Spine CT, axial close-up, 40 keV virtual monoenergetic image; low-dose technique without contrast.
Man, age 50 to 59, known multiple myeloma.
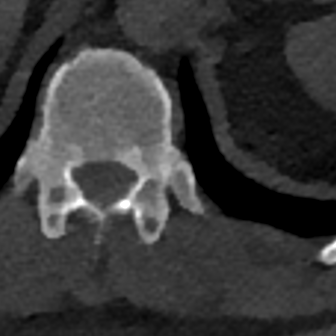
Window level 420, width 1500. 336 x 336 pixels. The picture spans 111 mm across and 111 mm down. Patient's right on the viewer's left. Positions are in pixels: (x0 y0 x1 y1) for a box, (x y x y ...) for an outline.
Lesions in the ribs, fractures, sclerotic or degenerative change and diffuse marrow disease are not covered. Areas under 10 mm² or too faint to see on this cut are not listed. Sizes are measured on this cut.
Thoracic spine.
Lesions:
6 by 5 mm focal lytic lesion, at (50 188 64 202).